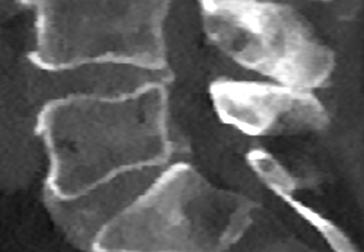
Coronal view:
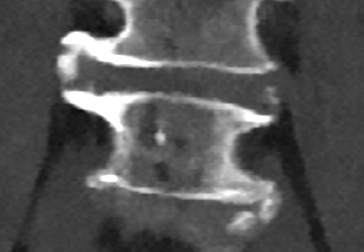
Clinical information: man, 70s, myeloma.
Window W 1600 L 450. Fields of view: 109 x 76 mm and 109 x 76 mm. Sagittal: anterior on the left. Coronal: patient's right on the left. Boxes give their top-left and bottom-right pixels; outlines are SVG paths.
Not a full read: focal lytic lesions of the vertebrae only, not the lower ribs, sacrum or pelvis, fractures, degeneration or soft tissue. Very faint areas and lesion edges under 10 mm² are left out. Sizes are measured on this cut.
Sagittal and coronal CT close-ups of one vertebra, virtual monoenergetic reconstruction at 40 keV; non-contrast, dual-layer spectral CT.
Lumbar spine.
Centered on L5. Also in view: L4.
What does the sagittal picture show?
- Osteolytic lesion, 6 mm, at x1=57 y1=139 x2=75 y2=151.
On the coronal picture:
- Osteolytic lesion, 14 mm, outline M149 102L157 108L154 120L157 130L151 148L139 139V121L145 114V107Z.
- Osteolytic lesion, 6 mm, at x1=155 y1=162 x2=170 y2=180.
- Osteolytic lesion, 4 mm, at x1=175 y1=137 x2=187 y2=148.
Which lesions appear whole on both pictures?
Sagittal x1=57 y1=139 x2=75 y2=151 matches coronal x1=175 y1=137 x2=187 y2=148; AP 6 mm, transverse 4 mm, craniocaudal 4 mm.